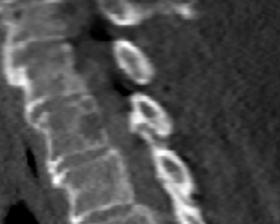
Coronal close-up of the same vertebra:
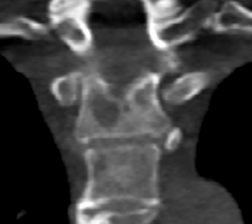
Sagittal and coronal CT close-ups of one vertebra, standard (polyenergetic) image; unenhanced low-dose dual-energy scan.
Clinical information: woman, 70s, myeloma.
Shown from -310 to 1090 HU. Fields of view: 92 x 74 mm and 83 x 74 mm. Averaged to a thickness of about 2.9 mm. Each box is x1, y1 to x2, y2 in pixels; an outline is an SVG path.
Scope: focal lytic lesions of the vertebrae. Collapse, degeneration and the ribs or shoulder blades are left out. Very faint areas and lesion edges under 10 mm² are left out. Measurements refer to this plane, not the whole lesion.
Region: cervical and thoracic spine.
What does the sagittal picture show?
| Finding | Size | Location |
|---|---|---|
| focal osteolytic lesion | 10 x 7 mm | x1=81 y1=114 x2=101 y2=140 |
| focal osteolytic lesion | 6 x 3 mm | x1=102 y1=164 x2=112 y2=182 |
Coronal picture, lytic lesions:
| Finding | Size | Location |
|---|---|---|
| focal osteolytic lesion | 12 x 8 mm | x1=91 y1=94 x2=119 y2=126 |
| focal osteolytic lesion | 8 x 4 mm | x1=94 y1=156 x2=106 y2=177 |
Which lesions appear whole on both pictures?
Sagittal x1=81 y1=114 x2=101 y2=140 matches coronal x1=91 y1=94 x2=119 y2=126; AP 7 mm, transverse 9 mm, craniocaudal 11 mm.
The lesion at x1=102 y1=164 x2=112 y2=182 (sagittal) is the one at x1=94 y1=156 x2=106 y2=177 (coronal): 3 mm front to back, 4 mm side to side, 7 mm tall.